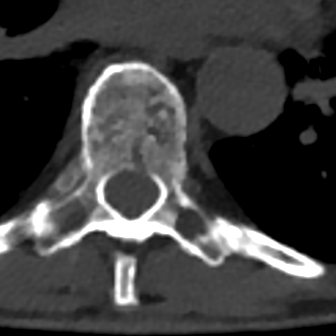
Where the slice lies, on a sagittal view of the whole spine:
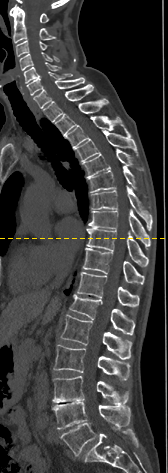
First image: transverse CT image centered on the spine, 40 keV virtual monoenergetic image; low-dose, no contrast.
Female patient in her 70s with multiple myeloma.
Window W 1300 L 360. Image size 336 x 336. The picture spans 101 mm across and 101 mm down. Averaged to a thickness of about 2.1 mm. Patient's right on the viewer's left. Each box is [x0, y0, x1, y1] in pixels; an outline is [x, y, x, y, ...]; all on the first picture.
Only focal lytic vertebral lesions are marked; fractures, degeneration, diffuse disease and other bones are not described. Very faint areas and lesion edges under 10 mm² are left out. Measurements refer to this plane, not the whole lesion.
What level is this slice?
The slice cuts parts of T8 and T9.
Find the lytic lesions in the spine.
6 x 3 mm lytic lesion, at [148, 102, 165, 115].
6 x 3 mm lytic lesion, at [148, 127, 163, 142].